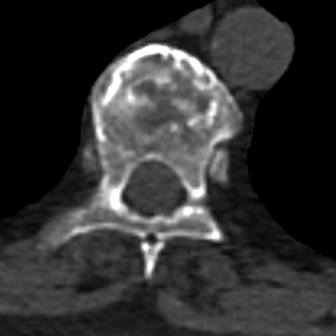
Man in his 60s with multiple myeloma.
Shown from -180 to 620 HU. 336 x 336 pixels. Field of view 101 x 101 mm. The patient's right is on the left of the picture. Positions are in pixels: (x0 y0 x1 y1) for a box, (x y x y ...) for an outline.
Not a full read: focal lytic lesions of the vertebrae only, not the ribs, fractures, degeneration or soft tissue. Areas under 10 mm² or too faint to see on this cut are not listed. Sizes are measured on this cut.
Spine CT, axial close-up, conventional image; unenhanced low-dose dual-energy scan.
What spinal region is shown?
The slice lies in the thoracic spine.
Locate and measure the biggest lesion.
- 17 x 10 mm focal osteolytic lesion, in 2 parts (size of the first), outline (161 104 175 106 186 114 188 140 181 140 180 135 184 128 181 122 166 121 150 133 142 130 138 114 149 112) and (197 96 211 111).